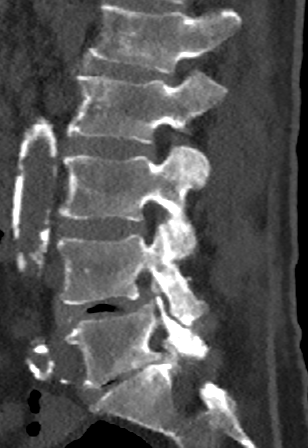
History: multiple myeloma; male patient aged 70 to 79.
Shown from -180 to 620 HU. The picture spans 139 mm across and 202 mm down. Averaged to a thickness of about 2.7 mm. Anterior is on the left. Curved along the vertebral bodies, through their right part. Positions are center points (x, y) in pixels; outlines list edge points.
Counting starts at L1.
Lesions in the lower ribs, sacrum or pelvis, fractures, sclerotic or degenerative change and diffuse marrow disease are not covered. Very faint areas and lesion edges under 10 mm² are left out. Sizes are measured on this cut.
Sagittal CT reformat of the spine, 80 keV virtual monoenergetic image; unenhanced low-dose dual-energy scan.
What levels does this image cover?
Levels shown: L1 to L5.
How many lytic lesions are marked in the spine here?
Two focal lytic lesions.
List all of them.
- Focal lytic lesion, 7 by 4 mm, at center (91, 110).
- Focal lytic lesion, 6 by 3 mm, at center (130, 328).